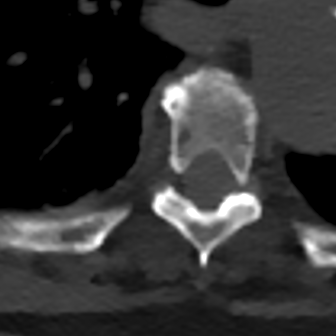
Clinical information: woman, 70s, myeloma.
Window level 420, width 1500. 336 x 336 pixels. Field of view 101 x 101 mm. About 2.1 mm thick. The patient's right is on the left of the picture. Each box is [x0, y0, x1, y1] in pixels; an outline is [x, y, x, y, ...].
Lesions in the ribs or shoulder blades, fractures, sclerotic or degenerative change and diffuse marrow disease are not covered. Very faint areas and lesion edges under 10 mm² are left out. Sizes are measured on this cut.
Spine CT, axial close-up, 40 keV virtual monoenergetic image; unenhanced low-dose dual-energy scan.
The slice lies in the thoracic spine.
Recorded lesions:
- Lytic lesion, 0.5 x 0.3 cm, at [178, 130, 190, 144].